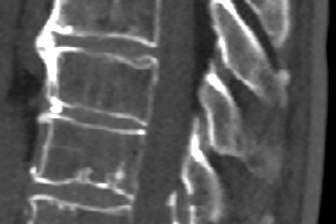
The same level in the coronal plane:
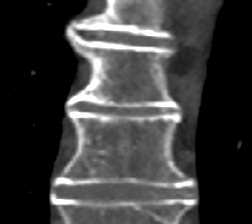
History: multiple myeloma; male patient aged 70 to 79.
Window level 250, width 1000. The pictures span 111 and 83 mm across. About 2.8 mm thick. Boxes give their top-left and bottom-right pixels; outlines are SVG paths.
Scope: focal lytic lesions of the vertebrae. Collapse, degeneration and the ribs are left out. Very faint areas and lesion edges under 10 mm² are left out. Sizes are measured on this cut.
Sagittal and coronal CT close-ups of one vertebra, conventional image; non-contrast, dual-layer spectral CT.
Thoracic spine.
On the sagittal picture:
[{"label": "focal lytic lesion", "size": "6 x 4 mm", "location": "x1=96 y1=10 x2=109 y2=26"},
{"label": "focal lytic lesion", "size": "16 x 6 mm", "location": "outline M59 124L68 125L72 133L63 145L64 159L55 170L48 167V162L50 152L56 145L54 137Z"}]
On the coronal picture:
[{"label": "focal lytic lesion", "size": "9 x 6 mm", "location": "x1=120 y1=67 x2=140 y2=91"},
{"label": "focal lytic lesion", "size": "9 x 5 mm", "location": "x1=93 y1=129 x2=118 y2=145"}]
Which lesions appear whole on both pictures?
Sagittal x1=48 y1=124 x2=72 y2=170 matches coronal x1=93 y1=129 x2=118 y2=145; AP 8 mm, transverse 8 mm, craniocaudal 15 mm.